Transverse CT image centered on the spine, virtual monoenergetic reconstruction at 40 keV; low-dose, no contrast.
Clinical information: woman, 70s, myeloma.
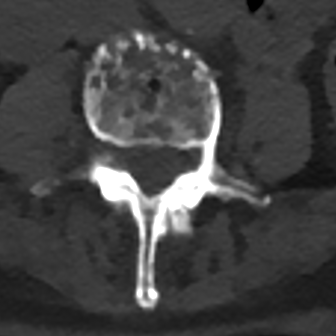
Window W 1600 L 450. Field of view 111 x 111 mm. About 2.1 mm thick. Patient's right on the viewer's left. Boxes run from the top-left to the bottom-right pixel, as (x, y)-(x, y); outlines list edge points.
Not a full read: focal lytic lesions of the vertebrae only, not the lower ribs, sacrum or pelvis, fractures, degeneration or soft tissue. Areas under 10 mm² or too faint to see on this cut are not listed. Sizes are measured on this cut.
Region: lumbar spine.
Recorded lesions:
23 x 11 mm focal lytic lesion, in 6 parts (size of the first), outline (131, 44) (135, 44) (140, 49) (150, 50) (159, 71) (157, 78) (162, 83) (162, 89) (157, 94) (156, 101) (150, 110) (140, 107) (142, 92) (132, 90) (128, 80) (137, 79) (144, 84) (151, 80) (151, 71) (144, 69) (138, 72) (122, 65) (122, 53) (126, 52), outline (164, 50) (172, 54) (179, 53) (185, 61) (190, 61) (194, 65) (192, 85) (187, 93) (184, 92) (186, 83) (184, 81) (170, 78) (169, 74) (178, 66) (173, 61) (161, 60) (160, 54), (134, 121)-(171, 139), (101, 64)-(122, 90), (184, 97)-(200, 106) and (92, 76)-(100, 87).
In all, one focal lytic lesion on this image.